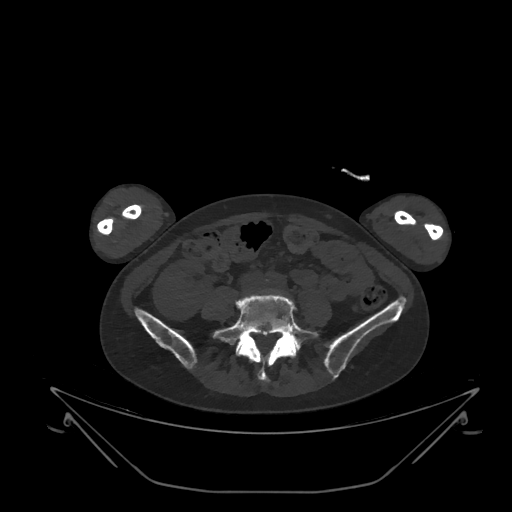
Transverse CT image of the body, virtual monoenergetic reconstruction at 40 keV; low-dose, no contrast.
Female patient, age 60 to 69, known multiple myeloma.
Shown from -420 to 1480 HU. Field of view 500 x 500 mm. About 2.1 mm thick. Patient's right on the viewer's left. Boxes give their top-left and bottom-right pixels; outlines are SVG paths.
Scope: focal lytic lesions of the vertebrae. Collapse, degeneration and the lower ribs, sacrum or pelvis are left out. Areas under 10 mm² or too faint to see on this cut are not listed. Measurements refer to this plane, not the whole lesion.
The slice lies in the lumbar spine.
Recorded lesions:
8 x 4 mm osteolytic lesion, at x1=241 y1=314 x2=244 y2=321. Osteolytic lesion, 14 x 9 mm, at x1=258 y1=322 x2=271 y2=331. Osteolytic lesion, 10 x 7 mm, at x1=276 y1=311 x2=285 y2=318.
Summary: three osteolytic lesions. The largest measures 14 x 9 mm.